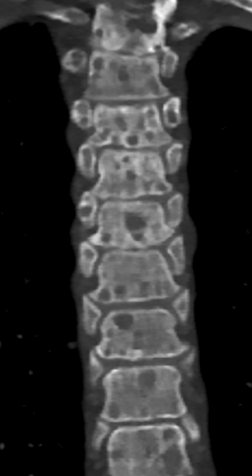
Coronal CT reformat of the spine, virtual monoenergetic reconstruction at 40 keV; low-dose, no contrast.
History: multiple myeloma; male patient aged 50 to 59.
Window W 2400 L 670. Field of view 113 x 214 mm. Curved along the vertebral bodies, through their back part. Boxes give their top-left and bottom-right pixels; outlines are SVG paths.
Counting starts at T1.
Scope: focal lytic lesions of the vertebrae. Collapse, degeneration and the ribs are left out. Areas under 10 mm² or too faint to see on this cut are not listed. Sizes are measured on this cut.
The image shows T1 to T10.
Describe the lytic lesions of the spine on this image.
Focal lytic lesion, 15 x 12 mm, outline M144 6H151V14L149 17L156 25V29L151 32H143L138 28L134 31L129 30L127 27V20L138 18L140 16V10Z. Focal lytic lesion, 5 x 4 mm, at x1=94 y1=59 x2=102 y2=69. 12 x 6 mm focal lytic lesion, at x1=109 y1=60 x2=128 y2=80. 8 x 4 mm focal lytic lesion, at x1=147 y1=79 x2=158 y2=93. 5 x 2 mm focal lytic lesion, at x1=101 y1=129 x2=108 y2=138. Focal lytic lesion, 6 x 3 mm, seen as 2 separate areas, of which the first was measured, x1=136 y1=116 x2=143 y2=128 and x1=129 y1=136 x2=136 y2=144. 14 x 10 mm focal lytic lesion, outline M127 213H137L140 217L147 218L144 225L138 231L141 236L139 240H136L133 237L135 233L127 227L124 219Z. Focal lytic lesion, 6 x 5 mm, at x1=98 y1=289 x2=110 y2=300. Focal lytic lesion, 4 x 3 mm, at x1=142 y1=282 x2=149 y2=290. 9 x 7 mm focal lytic lesion, at x1=114 y1=314 x2=132 y2=328. Focal lytic lesion, 7 x 5 mm, at x1=109 y1=402 x2=119 y2=417. Focal lytic lesion, 8 x 7 mm, at x1=140 y1=371 x2=154 y2=386. Focal lytic lesion, partly visible, seen as 2 separate areas, outline M173 446L180 451V472L176 475H166L165 465L160 456Z and x1=163 y1=429 x2=173 y2=438.
Total: 13 focal lytic lesions.